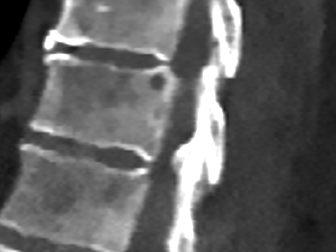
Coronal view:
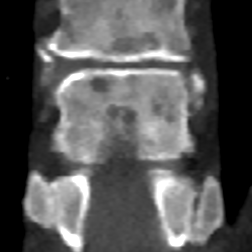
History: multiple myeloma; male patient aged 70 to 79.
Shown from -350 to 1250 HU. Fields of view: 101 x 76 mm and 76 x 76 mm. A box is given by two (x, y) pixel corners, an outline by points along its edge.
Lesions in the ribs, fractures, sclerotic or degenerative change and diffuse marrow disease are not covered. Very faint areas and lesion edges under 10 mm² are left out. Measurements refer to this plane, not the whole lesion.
Two enlarged CT reformats of a vertebra, sagittal then coronal, monoenergetic 40 keV image; low-dose, no contrast.
The pictures show the thoracic spine.
The pictures are centered on T10. Neighbors in view: T9 and T11.
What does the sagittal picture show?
- 5 mm focal lytic lesion, at (151, 74)-(163, 89).
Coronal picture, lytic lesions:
- 6 mm focal lytic lesion, at (90, 77)-(108, 91).
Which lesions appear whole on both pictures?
Sagittal (151, 74)-(163, 89) matches coronal (90, 77)-(108, 91); AP 4 mm, transverse 6 mm, craniocaudal 5 mm.